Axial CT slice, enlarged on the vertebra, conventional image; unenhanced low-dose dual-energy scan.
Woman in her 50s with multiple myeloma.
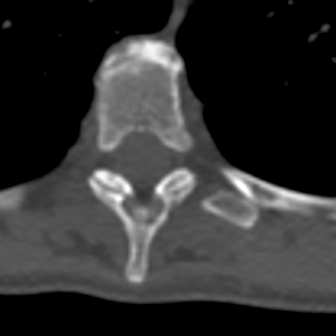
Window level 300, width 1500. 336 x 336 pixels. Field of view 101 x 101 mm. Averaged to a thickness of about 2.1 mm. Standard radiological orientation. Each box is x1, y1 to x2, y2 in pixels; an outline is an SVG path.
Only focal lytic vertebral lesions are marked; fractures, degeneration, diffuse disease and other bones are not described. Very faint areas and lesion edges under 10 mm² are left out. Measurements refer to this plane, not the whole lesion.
The slice lies in the thoracic spine.
The slice cuts parts of T3, T4 and T5.
Vertebra: x1=90 y1=54 x2=190 y2=281.
Recorded lesions:
No focal lytic lesion is marked on this image.